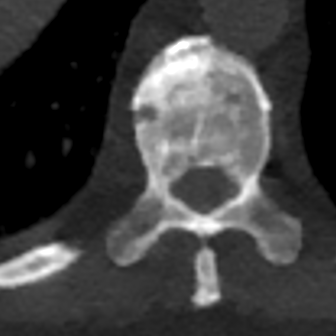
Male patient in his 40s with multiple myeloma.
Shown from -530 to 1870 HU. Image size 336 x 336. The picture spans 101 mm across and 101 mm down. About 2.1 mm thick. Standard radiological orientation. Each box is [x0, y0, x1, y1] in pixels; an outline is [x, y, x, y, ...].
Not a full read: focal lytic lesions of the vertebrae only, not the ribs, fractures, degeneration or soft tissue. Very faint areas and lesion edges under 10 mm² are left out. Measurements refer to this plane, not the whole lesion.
Transverse CT image centered on the spine, virtual monoenergetic reconstruction at 40 keV; low-dose technique without contrast.
The slice lies in the thoracic spine.
The slice cuts parts of T9 and T10.
T10 lies at [107, 36, 300, 264].
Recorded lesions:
[{"label": "focal osteolytic lesion", "size": "5 by 4 mm", "location": "[139, 107, 154, 119]"}]